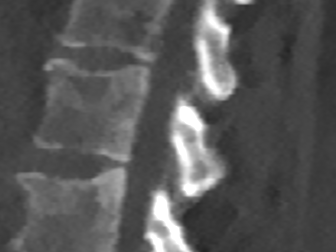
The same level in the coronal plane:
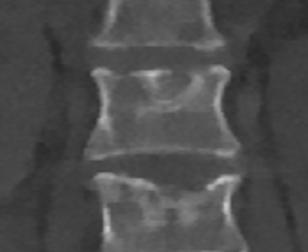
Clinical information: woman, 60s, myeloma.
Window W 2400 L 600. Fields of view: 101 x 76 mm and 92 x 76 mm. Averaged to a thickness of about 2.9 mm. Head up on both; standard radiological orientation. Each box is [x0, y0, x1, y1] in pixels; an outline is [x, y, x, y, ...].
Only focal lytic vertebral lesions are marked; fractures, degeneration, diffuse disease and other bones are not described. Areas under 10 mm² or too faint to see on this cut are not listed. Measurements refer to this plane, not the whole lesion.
Two enlarged CT reformats of a vertebra, sagittal then coronal, virtual monoenergetic reconstruction at 40 keV; low-dose technique without contrast.
The pictures show the thoracic and lumbar spine.
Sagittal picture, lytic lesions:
| Label | Size on this cut | Position |
|---|---|---|
| lytic lesion | 1.0 x 0.8 cm | outline [138, 11, 149, 17, 149, 20, 143, 24, 145, 33, 137, 35, 139, 43, 135, 45, 128, 41, 121, 28, 121, 22, 129, 20] |
| lytic lesion | 1.7 x 0.7 cm | outline [56, 69, 82, 80, 106, 79, 104, 94, 97, 99, 84, 97, 70, 81, 57, 77, 53, 72] |
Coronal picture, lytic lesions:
| Finding | Size | Location |
|---|---|---|
| lytic lesion | 0.8 x 0.6 cm | outline [198, 21, 203, 25, 203, 34, 200, 37, 193, 41, 179, 37, 178, 33, 186, 23] |
| lytic lesion | 1.0 x 0.6 cm | outline [129, 79, 134, 79, 148, 92, 147, 99, 130, 99, 114, 92, 118, 82] |
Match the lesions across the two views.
Sagittal [53, 69, 107, 99] matches coronal [114, 79, 148, 99]; AP 16 mm, transverse 10 mm, craniocaudal 9 mm.